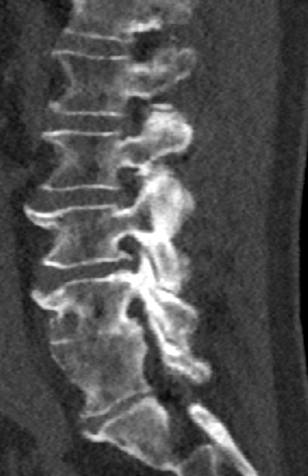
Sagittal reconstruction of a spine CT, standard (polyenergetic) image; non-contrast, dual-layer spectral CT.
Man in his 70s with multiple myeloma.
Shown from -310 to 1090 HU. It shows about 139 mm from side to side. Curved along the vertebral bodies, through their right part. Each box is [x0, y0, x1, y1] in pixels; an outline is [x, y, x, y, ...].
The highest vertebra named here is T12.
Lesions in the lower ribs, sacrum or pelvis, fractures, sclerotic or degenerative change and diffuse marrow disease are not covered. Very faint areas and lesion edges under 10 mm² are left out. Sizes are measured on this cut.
Vertebrae in view: T12 to L5.
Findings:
Lytic lesion, 1.0 x 0.7 cm, in 2 parts (size of the first), [84, 158, 98, 179] and [87, 136, 98, 146]. 0.6 x 0.5 cm lytic lesion, at [64, 314, 77, 325]. Lytic lesion, 0.9 x 0.5 cm, at [93, 300, 104, 317].
In all, three lytic lesions on this image.